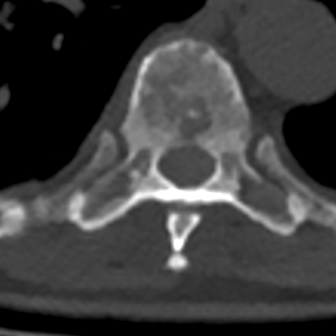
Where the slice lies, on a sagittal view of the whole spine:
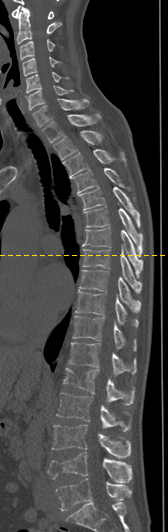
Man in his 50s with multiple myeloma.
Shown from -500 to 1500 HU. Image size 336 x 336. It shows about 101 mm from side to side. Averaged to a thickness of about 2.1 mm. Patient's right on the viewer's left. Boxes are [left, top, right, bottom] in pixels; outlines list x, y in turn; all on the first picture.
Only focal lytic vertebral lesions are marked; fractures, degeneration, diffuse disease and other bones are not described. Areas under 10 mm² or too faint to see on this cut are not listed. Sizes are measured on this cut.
Top picture: spine CT, axial close-up, monoenergetic 40 keV image; low-dose technique without contrast.
The slice cuts parts of T7 and T8.
The vertebra's cross-section is at [70, 39, 300, 235].
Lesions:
- Focal lytic lesion, 7 x 3 mm, at [132, 149, 149, 167].
- Focal lytic lesion, 13 x 8 mm, outline [195, 97, 204, 104, 211, 125, 204, 127, 200, 133, 195, 133, 191, 139, 185, 139, 181, 132, 181, 123, 185, 119, 199, 119, 203, 114, 201, 109, 193, 106].